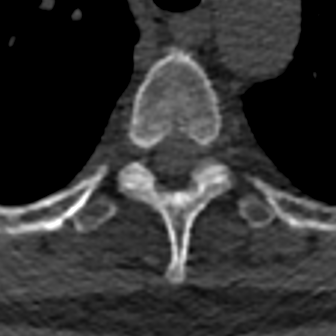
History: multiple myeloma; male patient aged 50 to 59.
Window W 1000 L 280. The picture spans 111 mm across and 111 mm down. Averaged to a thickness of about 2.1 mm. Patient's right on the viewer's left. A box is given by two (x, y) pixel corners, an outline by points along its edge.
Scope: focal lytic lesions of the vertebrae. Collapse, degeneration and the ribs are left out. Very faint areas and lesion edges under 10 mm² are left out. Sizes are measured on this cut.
Axial CT slice, enlarged on the vertebra, standard (polyenergetic) image; unenhanced low-dose dual-energy scan.
The slice lies in the thoracic spine.
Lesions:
No focal lytic lesion is marked on this image.